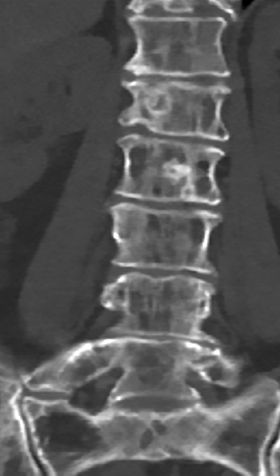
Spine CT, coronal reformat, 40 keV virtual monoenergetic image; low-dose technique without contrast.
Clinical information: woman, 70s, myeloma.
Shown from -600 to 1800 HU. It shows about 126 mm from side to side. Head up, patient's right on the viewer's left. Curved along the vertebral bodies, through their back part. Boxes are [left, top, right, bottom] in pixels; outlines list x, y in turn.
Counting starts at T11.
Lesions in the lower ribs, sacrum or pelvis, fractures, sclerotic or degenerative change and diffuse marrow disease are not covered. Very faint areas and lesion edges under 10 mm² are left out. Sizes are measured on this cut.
Levels shown: T11 to L5.
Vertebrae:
T11: [129, 0, 232, 12]
T12: [125, 16, 229, 75]
L1: [118, 81, 229, 140]
L2: [117, 136, 223, 203]
L3: [111, 204, 219, 271]
L4: [101, 273, 214, 341]
L5: [23, 338, 240, 402]
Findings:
Lytic lesion, 5 x 3 mm, at [141, 109, 149, 117].
Lytic lesion, 15 x 6 mm, at [202, 96, 215, 128].
Lytic lesion, 16 x 10 mm, at [129, 147, 152, 180].
Lytic lesion, 16 x 7 mm, seen as 2 separate areas, of which the first was measured, [195, 160, 210, 195] and [164, 147, 179, 159].
Lytic lesion, 22 x 12 mm, seen as 3 separate areas, of which the first was measured, outline [169, 223, 178, 223, 182, 225, 181, 228, 175, 228, 173, 235, 171, 236, 171, 248, 175, 253, 171, 256, 168, 255, 166, 253, 167, 250, 165, 245, 160, 242, 158, 238, 156, 240, 156, 249, 160, 259, 157, 262, 147, 259, 151, 253, 147, 244, 151, 243, 151, 239, 164, 237, 166, 235, 166, 230, 172, 229, 172, 226], [190, 219, 202, 245] and [146, 214, 160, 233].
Lytic lesion, 20 x 10 mm, seen as 4 separate areas, of which the first was measured, outline [131, 287, 142, 289, 151, 295, 150, 299, 147, 296, 144, 296, 139, 300, 142, 304, 139, 307, 139, 310, 147, 315, 147, 328, 140, 327, 140, 311, 132, 309, 131, 295, 129, 292], [155, 310, 169, 326], [161, 286, 171, 298] and [118, 289, 123, 298].
Lytic lesion, 18 x 12 mm, outline [143, 345, 155, 348, 154, 354, 158, 362, 166, 366, 165, 372, 156, 378, 155, 383, 151, 381, 155, 376, 153, 375, 153, 371, 160, 370, 160, 365, 135, 365, 135, 362, 139, 358, 135, 353, 144, 348].
Lytic lesion, 4 x 4 mm, at [211, 369, 219, 377].